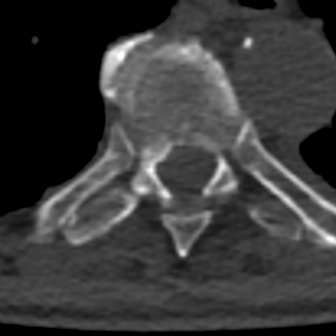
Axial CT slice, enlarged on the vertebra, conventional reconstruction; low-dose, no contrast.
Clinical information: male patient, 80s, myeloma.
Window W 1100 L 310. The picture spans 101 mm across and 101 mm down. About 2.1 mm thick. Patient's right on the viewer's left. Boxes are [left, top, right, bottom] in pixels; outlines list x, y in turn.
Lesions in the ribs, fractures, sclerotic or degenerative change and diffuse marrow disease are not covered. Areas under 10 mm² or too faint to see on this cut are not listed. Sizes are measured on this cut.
Thoracic spine.
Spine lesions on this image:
No lytic lesion was outlined on this cut.